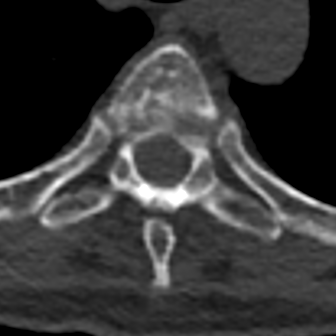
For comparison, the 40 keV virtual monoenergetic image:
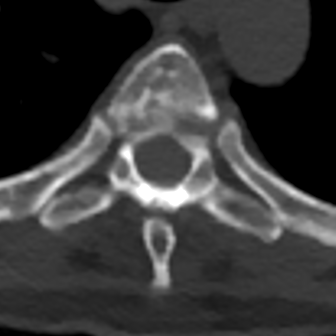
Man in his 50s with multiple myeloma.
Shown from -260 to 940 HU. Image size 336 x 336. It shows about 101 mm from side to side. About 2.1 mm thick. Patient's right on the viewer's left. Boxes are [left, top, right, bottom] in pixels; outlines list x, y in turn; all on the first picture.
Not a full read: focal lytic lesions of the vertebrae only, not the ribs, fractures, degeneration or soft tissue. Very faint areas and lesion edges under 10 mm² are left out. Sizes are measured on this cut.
Top picture: axial CT slice, enlarged on the vertebra, standard (polyenergetic) image; unenhanced low-dose dual-energy scan.
Region: thoracic spine.
The slice cuts parts of T5 and T6.
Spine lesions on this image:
14 mm lytic lesion, seen as 2 separate areas, of which the first was measured, outline [148, 64, 154, 65, 150, 68, 152, 80, 167, 77, 172, 85, 160, 89, 145, 86, 139, 97, 135, 98, 127, 89] and [160, 54, 175, 69].
Summary: one lytic lesion.